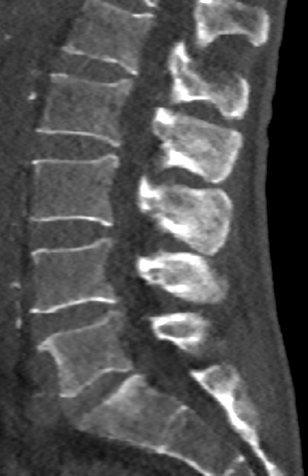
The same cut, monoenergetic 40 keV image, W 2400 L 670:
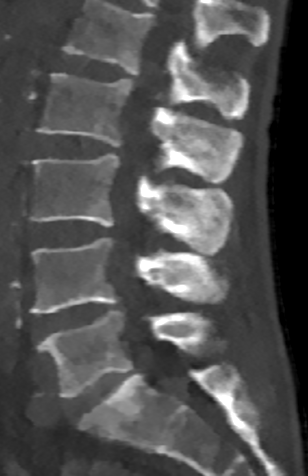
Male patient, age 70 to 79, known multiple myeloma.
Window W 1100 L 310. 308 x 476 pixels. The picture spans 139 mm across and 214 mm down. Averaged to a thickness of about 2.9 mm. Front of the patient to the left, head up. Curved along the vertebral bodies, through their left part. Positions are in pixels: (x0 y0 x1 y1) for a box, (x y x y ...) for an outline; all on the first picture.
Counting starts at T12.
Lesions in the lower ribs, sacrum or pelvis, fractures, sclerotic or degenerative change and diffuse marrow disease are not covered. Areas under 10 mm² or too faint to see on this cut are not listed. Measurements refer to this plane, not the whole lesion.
First image: sagittal reconstruction of a spine CT, standard (polyenergetic) image; non-contrast, dual-layer spectral CT.
Vertebrae in view: T12 to L5.
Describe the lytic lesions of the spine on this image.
10 x 5 mm lytic lesion, at (101 27 122 38).